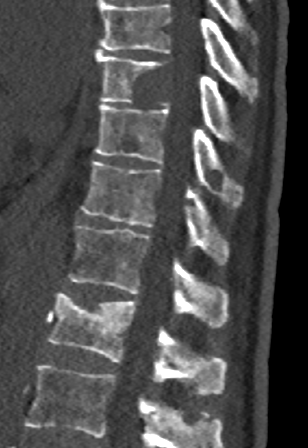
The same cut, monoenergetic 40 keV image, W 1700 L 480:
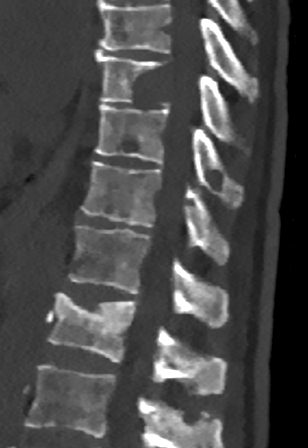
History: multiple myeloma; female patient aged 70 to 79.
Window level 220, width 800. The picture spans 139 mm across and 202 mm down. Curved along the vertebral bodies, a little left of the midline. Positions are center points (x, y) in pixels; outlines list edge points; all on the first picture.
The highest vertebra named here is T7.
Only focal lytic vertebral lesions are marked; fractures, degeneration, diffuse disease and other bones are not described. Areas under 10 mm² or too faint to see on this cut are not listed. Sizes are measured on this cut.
Top picture: sagittal reconstruction of a spine CT, conventional reconstruction; low-dose technique without contrast.
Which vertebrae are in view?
Levels shown: T7 to L2.
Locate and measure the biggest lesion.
2.7 x 1.4 cm focal osteolytic lesion, outline (173, 60) (178, 60) (182, 64) (182, 70) (176, 77) (168, 83) (154, 88) (147, 98) (135, 99) (127, 74) (131, 73) (136, 77) (143, 70) (155, 69) (163, 63).
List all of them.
1.1 x 0.6 cm focal osteolytic lesion, at center (119, 28).
2.7 x 1.4 cm focal osteolytic lesion, outline (173, 60) (178, 60) (182, 64) (182, 70) (176, 77) (168, 83) (154, 88) (147, 98) (135, 99) (127, 74) (131, 73) (136, 77) (143, 70) (155, 69) (163, 63).
1.0 x 0.8 cm focal osteolytic lesion, at center (128, 143).
0.5 x 0.4 cm focal osteolytic lesion, in 2 parts (size of the first), center (108, 207) and center (112, 187).
1.1 x 0.7 cm focal osteolytic lesion, at center (86, 258).